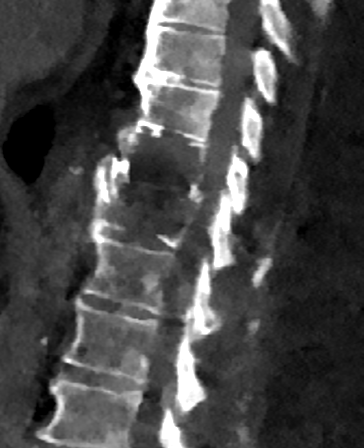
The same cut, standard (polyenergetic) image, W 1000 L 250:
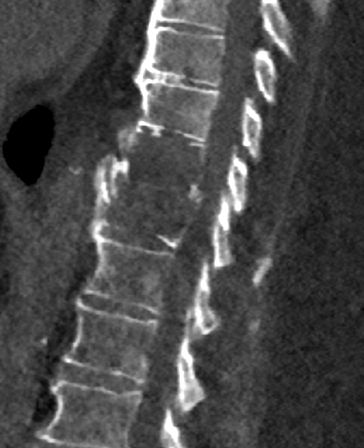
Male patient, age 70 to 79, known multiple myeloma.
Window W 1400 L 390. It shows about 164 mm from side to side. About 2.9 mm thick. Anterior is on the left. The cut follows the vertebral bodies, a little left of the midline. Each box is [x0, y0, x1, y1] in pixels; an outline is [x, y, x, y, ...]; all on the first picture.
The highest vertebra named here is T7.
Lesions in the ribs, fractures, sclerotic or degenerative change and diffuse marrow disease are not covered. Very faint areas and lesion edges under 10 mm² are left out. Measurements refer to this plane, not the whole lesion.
First image: spine CT, sagittal reformat, monoenergetic 40 keV image; low-dose technique without contrast.
The image shows T7 to L2.
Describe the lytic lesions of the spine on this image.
Focal osteolytic lesion, 4.5 x 3.2 cm, outline [145, 138, 198, 148, 198, 163, 185, 176, 189, 189, 179, 199, 181, 208, 176, 216, 183, 225, 173, 234, 148, 231, 151, 224, 147, 220, 138, 222, 138, 203, 126, 205, 119, 196, 123, 184, 130, 181, 130, 157]. Focal osteolytic lesion, 1.3 x 1.0 cm, at [115, 273, 142, 294].
Total: two focal osteolytic lesions. Largest: 4.5 x 3.2 cm.